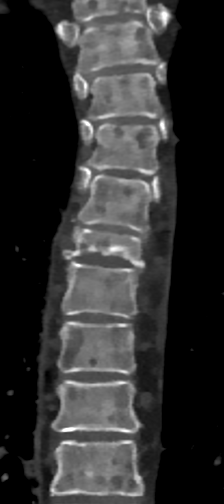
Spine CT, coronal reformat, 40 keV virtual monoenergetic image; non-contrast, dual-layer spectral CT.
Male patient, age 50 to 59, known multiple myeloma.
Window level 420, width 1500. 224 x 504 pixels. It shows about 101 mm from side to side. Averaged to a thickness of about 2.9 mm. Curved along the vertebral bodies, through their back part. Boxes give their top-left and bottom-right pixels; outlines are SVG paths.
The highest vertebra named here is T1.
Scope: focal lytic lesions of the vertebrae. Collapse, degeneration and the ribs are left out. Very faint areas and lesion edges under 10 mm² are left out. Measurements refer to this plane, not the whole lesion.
The image shows T1 to T10.
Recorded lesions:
14 by 5 mm focal lytic lesion, at x1=135 y1=29 x2=152 y2=57. 10 by 4 mm focal lytic lesion, at x1=91 y1=105 x2=112 y2=114. 9 by 6 mm focal lytic lesion, at x1=135 y1=129 x2=148 y2=147. 18 by 7 mm focal lytic lesion, outline M74 330L81 331L83 341L79 350L71 359L72 362L70 366L65 367L63 366L65 349L69 344V340L73 338L71 333Z. 6 by 5 mm focal lytic lesion, at x1=112 y1=476 x2=122 y2=487.
Summary: five focal lytic lesions. Largest: 18 by 7 mm.